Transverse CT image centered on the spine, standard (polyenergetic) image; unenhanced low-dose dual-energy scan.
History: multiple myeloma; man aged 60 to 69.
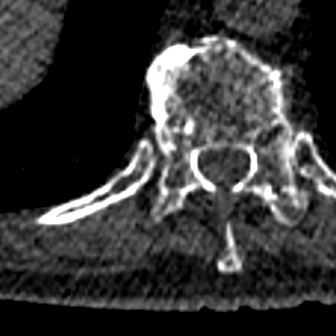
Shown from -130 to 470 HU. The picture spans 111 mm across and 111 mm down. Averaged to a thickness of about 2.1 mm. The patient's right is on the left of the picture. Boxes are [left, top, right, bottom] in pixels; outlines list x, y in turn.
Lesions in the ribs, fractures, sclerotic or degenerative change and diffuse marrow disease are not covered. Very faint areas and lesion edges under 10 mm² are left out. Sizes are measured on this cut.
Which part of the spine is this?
Thoracic spine.
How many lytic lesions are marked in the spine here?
Two focal osteolytic lesions.
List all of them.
- Focal osteolytic lesion, 7 x 4 mm, at [165, 171, 184, 187].
- Focal osteolytic lesion, 10 x 4 mm, at [257, 127, 281, 146].